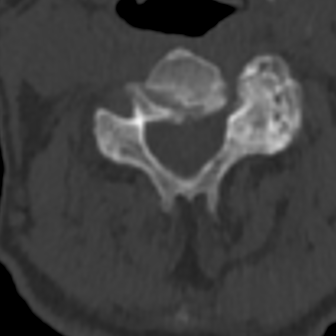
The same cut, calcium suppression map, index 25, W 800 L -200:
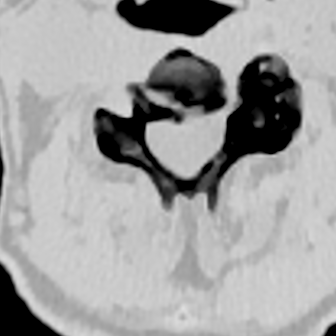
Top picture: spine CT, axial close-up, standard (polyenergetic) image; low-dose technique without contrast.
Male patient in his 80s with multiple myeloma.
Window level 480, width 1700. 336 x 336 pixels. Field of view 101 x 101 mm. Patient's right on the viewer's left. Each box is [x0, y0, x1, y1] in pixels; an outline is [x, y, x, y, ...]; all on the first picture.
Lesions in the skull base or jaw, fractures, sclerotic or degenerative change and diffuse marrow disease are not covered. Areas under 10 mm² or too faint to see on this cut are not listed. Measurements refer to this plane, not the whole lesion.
Region: cervical spine.
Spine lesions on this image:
No lytic lesion was outlined on this cut.